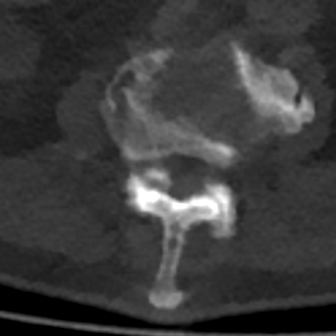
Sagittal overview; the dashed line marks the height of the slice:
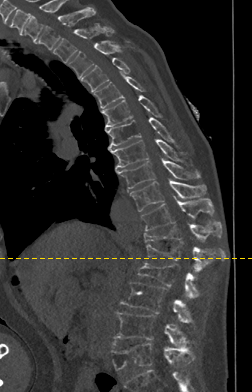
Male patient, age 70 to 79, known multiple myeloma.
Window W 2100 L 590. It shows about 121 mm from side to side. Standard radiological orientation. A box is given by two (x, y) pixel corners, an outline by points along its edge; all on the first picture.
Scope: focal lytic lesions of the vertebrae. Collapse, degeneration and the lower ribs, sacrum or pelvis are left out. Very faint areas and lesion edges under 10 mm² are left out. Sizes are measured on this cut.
Top picture: transverse CT image centered on the spine, virtual monoenergetic reconstruction at 40 keV; non-contrast, dual-layer spectral CT.
Levels in the slice: L1 and L2.
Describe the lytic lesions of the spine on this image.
[{"label": "focal lytic lesion", "size": "18 x 7 mm", "location": "outline (128, 71) (132, 72) (132, 79) (119, 90) (124, 97) (126, 117) (118, 118) (117, 103) (111, 91)"}]